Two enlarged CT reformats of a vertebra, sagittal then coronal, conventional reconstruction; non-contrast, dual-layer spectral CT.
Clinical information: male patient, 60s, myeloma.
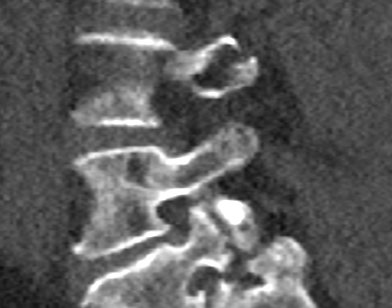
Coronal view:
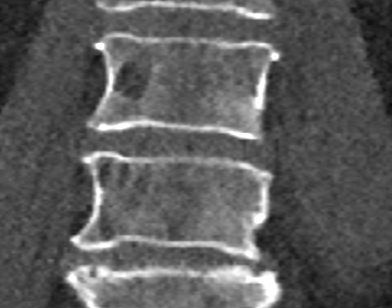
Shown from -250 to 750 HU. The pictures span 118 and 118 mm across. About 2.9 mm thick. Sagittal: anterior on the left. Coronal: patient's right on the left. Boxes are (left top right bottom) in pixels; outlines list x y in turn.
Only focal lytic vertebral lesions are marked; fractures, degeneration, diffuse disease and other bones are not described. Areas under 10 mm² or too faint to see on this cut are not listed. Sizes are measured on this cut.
The pictures show the lumbar spine.
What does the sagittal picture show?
Osteolytic lesion, 16 by 8 mm, outline (224 50 234 50 241 54 239 59 227 64 224 70 227 80 217 87 199 83 196 75 216 64 218 54); attenuation near -60 HU.
Osteolytic lesion, 8 by 5 mm, outline (133 158 138 159 146 167 141 181 134 179 127 168 127 162).
Osteolytic lesion, 6 by 6 mm, outline (137 212 145 215 146 226 145 229 131 231 127 220).
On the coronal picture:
- Osteolytic lesion, 10 by 7 mm, outline (131 63 141 77 137 97 117 84 119 73); attenuation near -30 HU.
- Osteolytic lesion, 7 by 4 mm, at (97 163 111 185).
- Osteolytic lesion, 8 by 4 mm, at (100 213 114 238).
- Osteolytic lesion, 6 by 3 mm, at (118 163 128 180).
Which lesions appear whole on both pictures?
Sagittal (196 50 241 87) matches coronal (117 63 141 97); AP 14 mm, transverse 7 mm, craniocaudal 11 mm.
The lesion at (127 158 146 181) (sagittal) is the one at (97 163 111 185) (coronal): 6 mm front to back, 4 mm side to side, 7 mm tall.
Sagittal (127 212 146 231) matches coronal (100 213 114 238); AP 6 mm, transverse 4 mm, craniocaudal 8 mm.